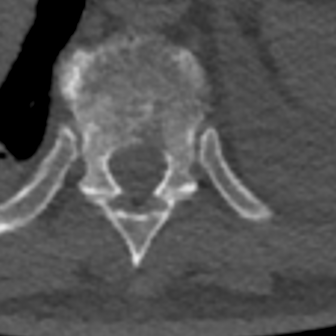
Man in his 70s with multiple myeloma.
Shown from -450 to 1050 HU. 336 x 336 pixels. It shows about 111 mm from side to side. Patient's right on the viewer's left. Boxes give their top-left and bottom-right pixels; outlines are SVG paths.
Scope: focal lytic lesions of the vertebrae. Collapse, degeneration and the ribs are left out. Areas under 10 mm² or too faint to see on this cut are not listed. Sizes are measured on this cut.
Axial CT slice, enlarged on the vertebra, conventional image; low-dose, no contrast.
Thoracic spine.
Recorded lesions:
Osteolytic lesion, 7 mm, at x1=137 y1=44 x2=152 y2=63.
Osteolytic lesion, 9 mm, at x1=139 y1=129 x2=164 y2=149.